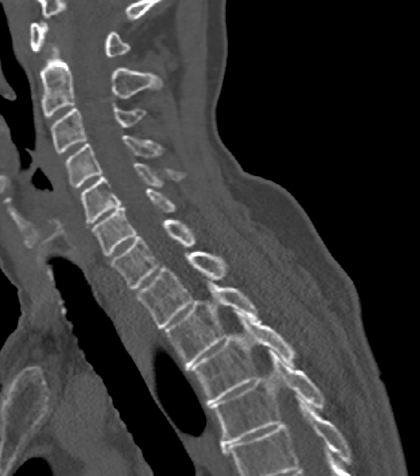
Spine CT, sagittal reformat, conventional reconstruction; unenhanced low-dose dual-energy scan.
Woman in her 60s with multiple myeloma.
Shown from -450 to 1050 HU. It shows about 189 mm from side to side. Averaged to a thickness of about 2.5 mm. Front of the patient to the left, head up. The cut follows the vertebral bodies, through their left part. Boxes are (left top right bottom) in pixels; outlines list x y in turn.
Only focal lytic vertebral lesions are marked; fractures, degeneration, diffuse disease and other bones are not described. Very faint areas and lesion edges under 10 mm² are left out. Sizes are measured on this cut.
Vertebrae in view: C1 to T6.
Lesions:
| Finding | Size | Location |
|---|---|---|
| focal osteolytic lesion | 0.4 x 0.3 cm | (66 118 72 126) |
| focal osteolytic lesion | 0.5 x 0.3 cm | (98 184 107 191) |
| focal osteolytic lesion | 0.8 x 0.5 cm | (182 339 194 355) |
| focal osteolytic lesion | 1.1 x 0.6 cm | (197 305 212 326) |